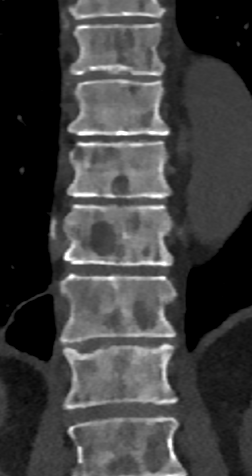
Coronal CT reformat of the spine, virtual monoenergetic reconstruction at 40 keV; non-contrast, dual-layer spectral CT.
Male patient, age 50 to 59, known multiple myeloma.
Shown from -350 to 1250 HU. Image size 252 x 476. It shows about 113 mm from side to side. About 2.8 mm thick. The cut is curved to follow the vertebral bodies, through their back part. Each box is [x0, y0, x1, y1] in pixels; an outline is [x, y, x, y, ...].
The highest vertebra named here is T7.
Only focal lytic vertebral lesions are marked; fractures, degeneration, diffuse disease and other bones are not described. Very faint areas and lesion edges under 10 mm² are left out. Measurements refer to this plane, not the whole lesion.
Levels shown: T7 to L2.
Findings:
- Focal lytic lesion, 10 x 7 mm, seen as 2 separate areas, of which the first was measured, [114, 30, 133, 50] and [118, 55, 125, 62].
- Focal lytic lesion, 8 x 2 mm, at [147, 49, 152, 66].
- Focal lytic lesion, 5 x 4 mm, at [129, 85, 140, 93].
- Focal lytic lesion, 8 x 6 mm, at [137, 112, 152, 126].
- Focal lytic lesion, 7 x 4 mm, at [75, 146, 83, 160].
- Focal lytic lesion, 10 x 9 mm, at [110, 175, 130, 195].
- Focal lytic lesion, 18 x 15 mm, at [81, 221, 119, 255].
- Focal lytic lesion, 6 x 5 mm, at [129, 218, 140, 229].
- Focal lytic lesion, 9 x 6 mm, at [103, 310, 117, 327].
- Focal lytic lesion, 15 x 9 mm, at [135, 301, 155, 329].
- Focal lytic lesion, 8 x 6 mm, at [73, 428, 86, 445].
- Focal lytic lesion, partly visible, at [108, 455, 136, 475].
- Focal lytic lesion, 23 x 10 mm, at [147, 422, 169, 471].